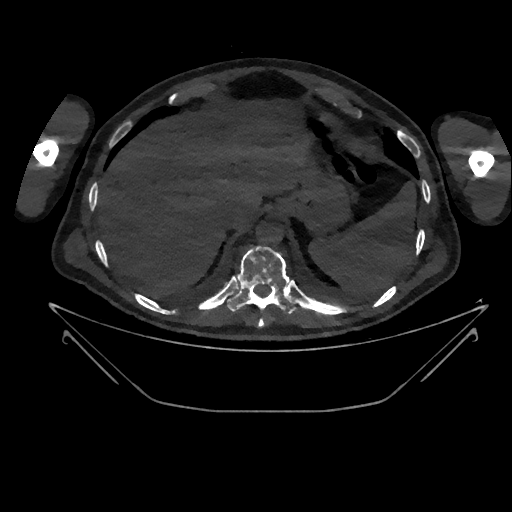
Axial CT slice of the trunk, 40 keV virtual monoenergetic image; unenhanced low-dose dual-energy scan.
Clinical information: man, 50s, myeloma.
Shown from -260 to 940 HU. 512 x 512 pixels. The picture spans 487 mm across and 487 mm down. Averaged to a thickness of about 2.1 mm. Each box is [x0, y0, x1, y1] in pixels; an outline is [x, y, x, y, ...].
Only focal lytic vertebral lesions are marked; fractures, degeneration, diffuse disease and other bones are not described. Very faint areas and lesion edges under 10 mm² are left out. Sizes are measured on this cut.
The slice lies in the thoracic spine.
Vertebra: [227, 247, 295, 312].
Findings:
4.7 x 3.5 cm lytic lesion, outline [265, 250, 272, 253, 273, 259, 276, 260, 278, 258, 281, 263, 281, 266, 278, 269, 281, 273, 281, 277, 285, 281, 281, 291, 279, 290, 276, 282, 270, 284, 272, 277, 269, 273, 275, 269, 273, 266, 274, 262, 270, 261, 267, 263, 259, 273, 257, 272, 251, 278, 251, 280, 248, 281, 245, 277, 247, 275, 244, 274, 245, 258, 249, 259, 254, 265, 259, 262, 253, 255, 254, 251, 263, 252].
In all, one lytic lesion on this image.